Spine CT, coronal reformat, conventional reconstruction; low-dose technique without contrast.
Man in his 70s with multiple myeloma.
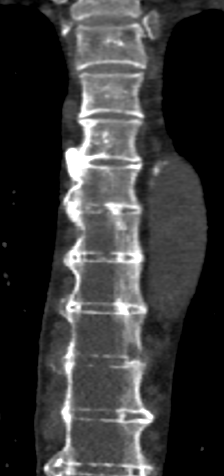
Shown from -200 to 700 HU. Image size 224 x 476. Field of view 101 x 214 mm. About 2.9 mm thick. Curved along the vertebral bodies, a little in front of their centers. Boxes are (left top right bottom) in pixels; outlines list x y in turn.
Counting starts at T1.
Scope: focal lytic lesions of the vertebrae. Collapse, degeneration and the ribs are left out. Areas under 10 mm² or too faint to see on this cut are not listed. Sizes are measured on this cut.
The image shows T1 to T11.
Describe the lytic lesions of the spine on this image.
Lytic lesion, 5 x 3 mm, at (91 36 97 46). 6 x 4 mm lytic lesion, at (123 29 134 40). 8 x 6 mm lytic lesion, seen as 2 separate areas, of which the first was measured, (83 185 100 198) and (92 172 99 180). Lytic lesion, 16 x 12 mm, at (85 225 115 252). Lytic lesion, 21 x 16 mm, outline (93 262 115 265 115 277 117 279 113 283 113 300 111 302 87 301 81 296 81 279 85 272 84 266). 23 x 19 mm lytic lesion, outline (81 315 109 315 121 327 119 334 121 340 113 353 92 354 90 357 84 357 77 349 79 337 77 321). 8 x 6 mm lytic lesion, at (128 344 143 358). 26 x 20 mm lytic lesion, outline (80 364 121 371 122 378 128 384 123 384 121 394 115 397 117 399 115 408 91 408 75 404 72 373). Lytic lesion, 28 x 19 mm, outline (75 420 114 423 117 432 123 438 121 461 78 461 70 435).
Total: nine lytic lesions. Largest: 28 x 19 mm.